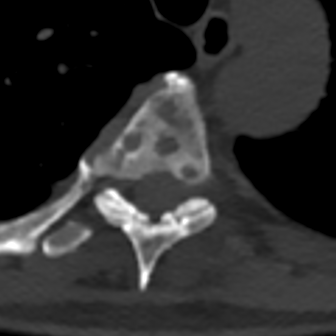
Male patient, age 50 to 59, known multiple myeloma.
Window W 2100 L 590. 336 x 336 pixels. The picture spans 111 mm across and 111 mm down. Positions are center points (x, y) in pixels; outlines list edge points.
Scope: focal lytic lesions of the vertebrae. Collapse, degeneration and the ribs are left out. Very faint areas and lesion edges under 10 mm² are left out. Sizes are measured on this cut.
Axial CT of the spine, zoomed in, 40 keV virtual monoenergetic image; non-contrast, dual-layer spectral CT.
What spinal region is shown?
Thoracic spine.
Levels in the slice: T4 and T5.
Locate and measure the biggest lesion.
Lytic lesion, 1.3 x 0.7 cm, seen as 3 separate areas, of which the first was measured, center (168, 112), outline (137, 132) (140, 134) (137, 147) (128, 151) (123, 156) (120, 167) (116, 167) (114, 165) (116, 153) (124, 147) (124, 139) (130, 133) and center (169, 144).
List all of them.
Lytic lesion, 1.3 x 0.7 cm, seen as 3 separate areas, of which the first was measured, center (168, 112), outline (137, 132) (140, 134) (137, 147) (128, 151) (123, 156) (120, 167) (116, 167) (114, 165) (116, 153) (124, 147) (124, 139) (130, 133) and center (169, 144).
Lytic lesion, 0.5 x 0.3 cm, at center (189, 173).